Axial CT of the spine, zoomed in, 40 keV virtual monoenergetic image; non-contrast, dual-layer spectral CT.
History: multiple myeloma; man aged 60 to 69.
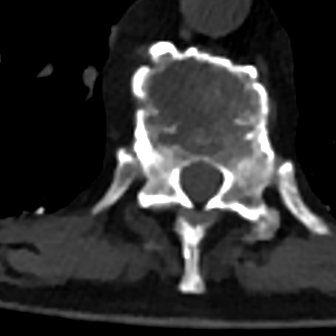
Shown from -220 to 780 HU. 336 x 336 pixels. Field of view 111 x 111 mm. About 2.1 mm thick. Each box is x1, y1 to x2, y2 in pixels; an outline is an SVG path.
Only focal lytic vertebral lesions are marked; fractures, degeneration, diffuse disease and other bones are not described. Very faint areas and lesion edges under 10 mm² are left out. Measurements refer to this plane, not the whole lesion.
Thoracic spine.
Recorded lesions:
- Osteolytic lesion, 42 x 32 mm, outline M186 57L209 63L214 72L224 69L236 75L252 91L255 110L240 112L234 121L251 125L244 137L251 153L224 164L221 151L213 156L192 153L189 137L187 149L178 143L153 147L150 138L173 134L176 126L148 122L158 108L151 99L148 108L144 106L146 83L165 60Z.